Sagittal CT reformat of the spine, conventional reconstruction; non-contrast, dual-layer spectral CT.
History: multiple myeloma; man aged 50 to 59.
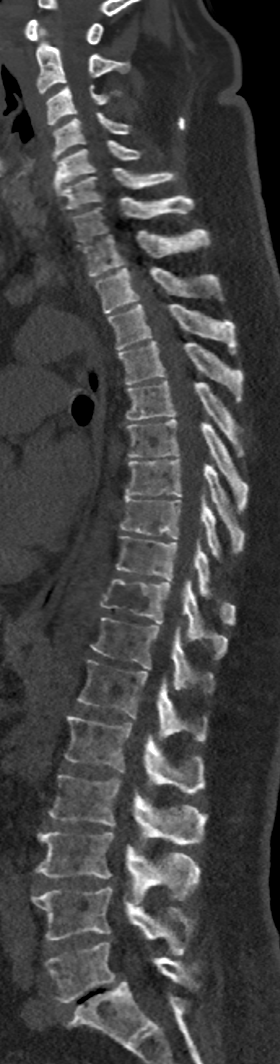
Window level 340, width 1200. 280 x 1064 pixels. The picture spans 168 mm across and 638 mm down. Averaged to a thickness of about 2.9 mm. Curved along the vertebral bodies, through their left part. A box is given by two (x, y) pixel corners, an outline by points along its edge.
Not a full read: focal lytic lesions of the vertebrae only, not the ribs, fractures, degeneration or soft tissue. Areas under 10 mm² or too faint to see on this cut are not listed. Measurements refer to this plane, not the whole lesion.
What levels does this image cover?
The image shows C1 to L5.
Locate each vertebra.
C1: (24, 20)-(103, 44)
C2: (36, 43)-(130, 92)
C3: (46, 85)-(106, 124)
C4: (52, 113)-(129, 158)
C5: (54, 140)-(142, 184)
C6: (55, 168)-(173, 208)
C7: (72, 195)-(193, 242)
T1: (83, 229)-(209, 276)
T2: (94, 267)-(220, 313)
T3: (108, 303)-(235, 353)
T4: (119, 342)-(243, 401)
T5: (125, 381)-(243, 454)
T6: (127, 420)-(248, 507)
T7: (125, 459)-(243, 547)
T8: (120, 497)-(220, 559)
T9: (115, 537)-(235, 624)
T10: (100, 580)-(227, 658)
T11: (90, 618)-(214, 691)
T12: (78, 660)-(207, 741)
L1: (65, 716)-(204, 794)
L2: (49, 775)-(207, 845)
L3: (36, 832)-(199, 904)
L4: (31, 887)-(189, 955)
L5: (45, 942)-(197, 1002)
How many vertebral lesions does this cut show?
14 osteolytic lesions.
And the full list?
- Osteolytic lesion, 6 by 4 mm, at (102, 257)-(111, 263).
- Osteolytic lesion, 9 by 4 mm, seen as 2 separate areas, of which the first was measured, (151, 388)-(162, 400) and (145, 407)-(156, 412).
- Osteolytic lesion, 11 by 6 mm, at (145, 432)-(158, 447).
- Osteolytic lesion, 8 by 5 mm, at (161, 473)-(172, 484).
- Osteolytic lesion, 5 by 3 mm, at (153, 521)-(158, 528).
- Osteolytic lesion, 5 by 3 mm, at (128, 542)-(135, 547).
- Osteolytic lesion, 26 by 16 mm, outline (115, 585) (138, 585) (140, 589) (139, 595) (141, 597) (147, 597) (149, 600) (147, 608) (143, 611) (139, 611) (137, 608) (126, 610) (124, 606) (107, 604) (112, 588).
- Osteolytic lesion, 7 by 5 mm, seen as 2 separate areas, of which the first was measured, (106, 623)-(114, 633) and (106, 636)-(114, 641).
- Osteolytic lesion, 8 by 6 mm, at (112, 684)-(122, 697).
- Osteolytic lesion, 4 by 3 mm, at (130, 677)-(136, 682).
- Osteolytic lesion, 10 by 8 mm, at (74, 723)-(87, 737).
- Osteolytic lesion, 7 by 6 mm, at (94, 727)-(103, 737).
- Osteolytic lesion, 6 by 4 mm, at (54, 909)-(61, 916).
- Osteolytic lesion, 9 by 6 mm, at (78, 897)-(87, 911).